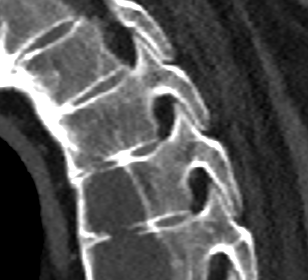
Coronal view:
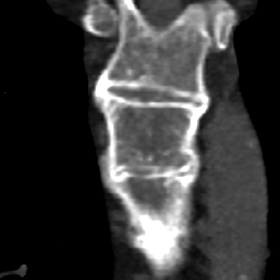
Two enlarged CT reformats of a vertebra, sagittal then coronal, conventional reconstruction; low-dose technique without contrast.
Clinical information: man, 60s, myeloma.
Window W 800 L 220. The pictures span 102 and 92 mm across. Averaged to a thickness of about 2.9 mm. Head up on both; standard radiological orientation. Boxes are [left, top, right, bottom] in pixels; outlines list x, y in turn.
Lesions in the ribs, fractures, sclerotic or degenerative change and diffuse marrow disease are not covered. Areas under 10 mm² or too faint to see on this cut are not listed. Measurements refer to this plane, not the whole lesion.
Region: thoracic spine.
The pictures are centered on T6. Also in view: T4, T5, T7 and T8.
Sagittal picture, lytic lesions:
- Partly shown osteolytic lesion, in 2 parts, outline [115, 169, 129, 177, 144, 207, 143, 220, 127, 227, 140, 236, 151, 234, 167, 248, 167, 262, 173, 270, 170, 279, 94, 279, 94, 249, 111, 236, 92, 229, 85, 193, 93, 176] and [133, 171, 153, 198].
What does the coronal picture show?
- 16 mm osteolytic lesion, outline [144, 179, 153, 181, 155, 185, 159, 183, 159, 179, 162, 179, 163, 186, 171, 194, 171, 201, 164, 207, 151, 211, 140, 208, 131, 196, 128, 181].